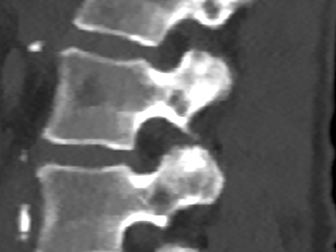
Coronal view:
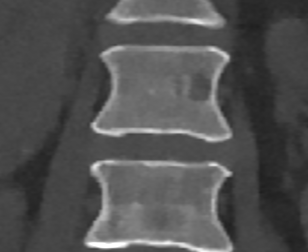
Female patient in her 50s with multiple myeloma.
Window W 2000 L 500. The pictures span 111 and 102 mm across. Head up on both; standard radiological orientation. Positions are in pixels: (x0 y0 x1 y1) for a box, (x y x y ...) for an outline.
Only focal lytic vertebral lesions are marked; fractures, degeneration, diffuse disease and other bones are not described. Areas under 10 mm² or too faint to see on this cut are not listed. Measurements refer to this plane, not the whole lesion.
Two enlarged CT reformats of a vertebra, sagittal then coronal, monoenergetic 40 keV image; unenhanced low-dose dual-energy scan.
Region: lumbar spine.
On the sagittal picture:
| Label | Size on this cut | Position |
|---|---|---|
| lytic lesion | 11 x 8 mm | (75 77 100 105) |
| lytic lesion | 5 x 4 mm | (154 192 168 203) |
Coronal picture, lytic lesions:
| Label | Size on this cut | Position |
|---|---|---|
| lytic lesion | 10 x 7 mm | (191 72 211 100) |
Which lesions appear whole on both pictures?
Sagittal (75 77 100 105) matches coronal (191 72 211 100); AP 8 mm, transverse 7 mm, craniocaudal 9 mm.